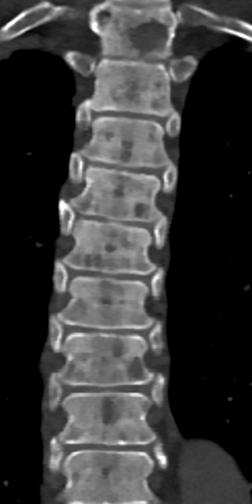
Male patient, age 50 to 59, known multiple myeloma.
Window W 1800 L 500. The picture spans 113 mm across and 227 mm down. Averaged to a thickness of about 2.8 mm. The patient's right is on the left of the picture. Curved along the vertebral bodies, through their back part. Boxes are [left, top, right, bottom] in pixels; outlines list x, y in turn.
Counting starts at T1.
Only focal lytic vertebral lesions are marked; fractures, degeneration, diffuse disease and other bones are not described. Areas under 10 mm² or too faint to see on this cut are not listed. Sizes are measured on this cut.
Spine CT, coronal reformat, 40 keV virtual monoenergetic image; low-dose, no contrast.
Levels shown: T1 to T9.
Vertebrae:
T1: [90, 0, 177, 58]; T2: [90, 59, 171, 115]; T3: [83, 117, 167, 167]; T4: [72, 167, 159, 221]; T5: [65, 220, 155, 274]; T6: [59, 277, 151, 329]; T7: [59, 333, 153, 386]; T8: [59, 392, 155, 444]; T9: [61, 449, 155, 503]
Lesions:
Lytic lesion, 5 x 3 mm, at [99, 11, 110, 18]. Lytic lesion, 16 x 12 mm, at [133, 19, 165, 50]. 4 x 3 mm lytic lesion, at [123, 151, 130, 159]. Lytic lesion, 8 x 4 mm, at [82, 193, 91, 209]. Lytic lesion, 6 x 4 mm, at [135, 204, 143, 216]. 8 x 4 mm lytic lesion, at [113, 339, 122, 357]. 9 x 6 mm lytic lesion, at [129, 358, 143, 377]. 11 x 7 mm lytic lesion, at [102, 398, 116, 422].
Total: eight lytic lesions. The largest measures 16 x 12 mm.